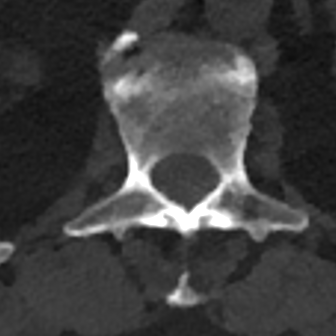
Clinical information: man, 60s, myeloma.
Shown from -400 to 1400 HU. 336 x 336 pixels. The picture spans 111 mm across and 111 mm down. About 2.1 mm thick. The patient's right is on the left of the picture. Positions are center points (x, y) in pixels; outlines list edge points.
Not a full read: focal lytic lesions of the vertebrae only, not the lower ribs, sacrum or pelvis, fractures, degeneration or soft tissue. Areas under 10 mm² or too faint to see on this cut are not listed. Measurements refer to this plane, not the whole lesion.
Axial CT slice, enlarged on the vertebra, 40 keV virtual monoenergetic image; low-dose technique without contrast.
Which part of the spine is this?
Thoracic and lumbar spine.
The slice cuts parts of T12 and L1.
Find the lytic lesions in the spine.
27 x 20 mm focal lytic lesion, in 2 parts (size of the first), outline (204, 94) (207, 96) (204, 107) (208, 111) (212, 104) (225, 105) (224, 115) (221, 112) (219, 114) (225, 123) (224, 145) (216, 148) (206, 144) (206, 149) (200, 155) (176, 152) (167, 137) (172, 131) (172, 114) (166, 116) (165, 128) (149, 132) (150, 127) (157, 125) (158, 116) (168, 103) (173, 101) (180, 114) (183, 111) (182, 104) (194, 95) (192, 109) (198, 122) and outline (133, 97) (142, 99) (142, 107) (145, 111) (145, 121) (138, 125) (134, 110) (129, 108) (124, 111) (122, 109).